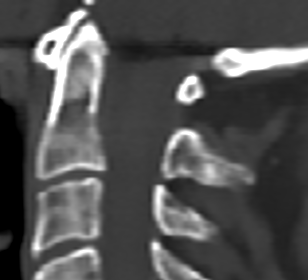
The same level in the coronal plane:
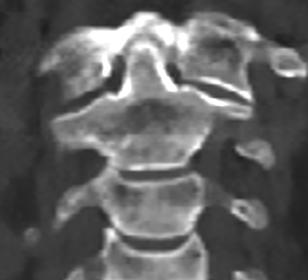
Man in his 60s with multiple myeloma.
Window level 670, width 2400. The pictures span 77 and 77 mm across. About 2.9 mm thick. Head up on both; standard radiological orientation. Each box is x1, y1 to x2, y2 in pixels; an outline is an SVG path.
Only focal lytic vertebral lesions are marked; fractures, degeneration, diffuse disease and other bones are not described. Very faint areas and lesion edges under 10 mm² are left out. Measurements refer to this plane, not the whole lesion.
Sagittal and coronal CT close-ups of one vertebra, 40 keV virtual monoenergetic image; low-dose technique without contrast.
The pictures show the cervical spine.
Centered on C2. Neighbors in view: C1, C3 and C4.
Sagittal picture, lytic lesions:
| Finding | Size | Location |
|---|---|---|
| focal osteolytic lesion | 11 mm | x1=59 y1=93 x2=89 y2=126 |
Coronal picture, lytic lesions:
| Finding | Size | Location |
|---|---|---|
| focal osteolytic lesion | 20 mm | outline M147 101L164 102L183 116L150 122L142 129L132 128L116 138L107 137L104 132L113 127L128 106H138Z |
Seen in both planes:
The lesion at x1=59 y1=93 x2=89 y2=126 (sagittal) is the one at x1=104 y1=101 x2=183 y2=138 (coronal): 8 mm front to back, 20 mm side to side, 9 mm tall.